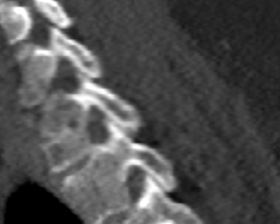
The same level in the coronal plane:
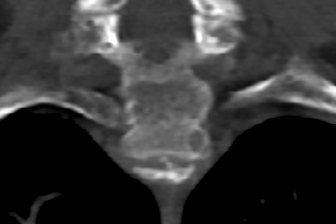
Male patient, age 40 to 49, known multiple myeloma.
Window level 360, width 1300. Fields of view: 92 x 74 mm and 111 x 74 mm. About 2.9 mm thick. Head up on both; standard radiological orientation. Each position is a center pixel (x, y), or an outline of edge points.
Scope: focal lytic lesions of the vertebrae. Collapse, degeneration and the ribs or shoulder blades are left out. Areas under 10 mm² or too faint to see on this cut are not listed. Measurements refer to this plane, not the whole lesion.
Spine CT, one level in sagittal and coronal reformats, conventional reconstruction; low-dose technique without contrast.
The pictures show the cervical and thoracic spine.
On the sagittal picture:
Lytic lesion, 6 x 4 mm, at center (55, 152).
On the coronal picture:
6 x 4 mm lytic lesion, at center (196, 139).
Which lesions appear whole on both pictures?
The lesion at center (55, 152) (sagittal) is the one at center (196, 139) (coronal): 4 mm front to back, 4 mm side to side, 5 mm tall.